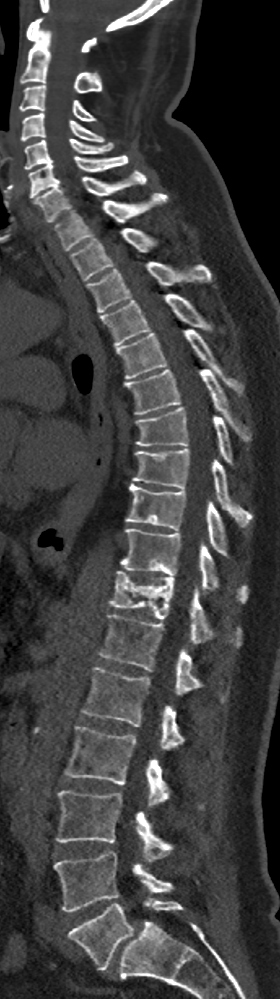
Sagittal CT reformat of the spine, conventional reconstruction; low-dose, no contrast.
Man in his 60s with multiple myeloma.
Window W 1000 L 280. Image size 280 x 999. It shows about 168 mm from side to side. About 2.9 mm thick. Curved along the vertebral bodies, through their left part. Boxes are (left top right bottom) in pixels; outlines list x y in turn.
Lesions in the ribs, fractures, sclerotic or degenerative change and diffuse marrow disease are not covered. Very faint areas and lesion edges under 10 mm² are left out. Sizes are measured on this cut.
Levels shown: C1 to L5.
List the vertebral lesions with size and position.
- 4 by 3 mm focal osteolytic lesion, at (40 171 45 177).
- 9 by 6 mm focal osteolytic lesion, at (138 502 148 515).
- 8 by 3 mm focal osteolytic lesion, in 2 parts (size of the first), (133 596 146 602) and (156 598 161 606).
- 9 by 5 mm focal osteolytic lesion, at (74 757 81 770).